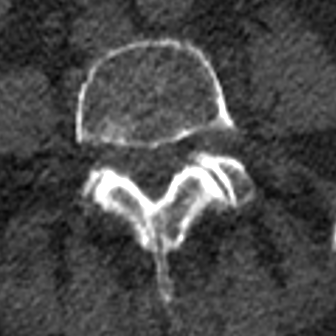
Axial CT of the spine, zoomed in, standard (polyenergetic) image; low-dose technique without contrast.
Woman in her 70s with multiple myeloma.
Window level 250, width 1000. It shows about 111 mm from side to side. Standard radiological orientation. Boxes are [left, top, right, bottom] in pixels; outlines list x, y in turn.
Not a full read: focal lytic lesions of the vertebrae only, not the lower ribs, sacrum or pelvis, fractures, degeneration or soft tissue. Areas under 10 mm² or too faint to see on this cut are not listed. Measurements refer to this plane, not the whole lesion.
Lumbar spine.
Vertebra: [76, 39, 232, 299].
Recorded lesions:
Focal lytic lesion, 0.6 x 0.3 cm, at [84, 103, 95, 121]. Focal lytic lesion, 0.7 x 0.6 cm, at [141, 124, 162, 141].
Summary: two focal lytic lesions.